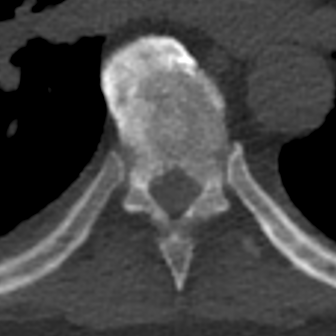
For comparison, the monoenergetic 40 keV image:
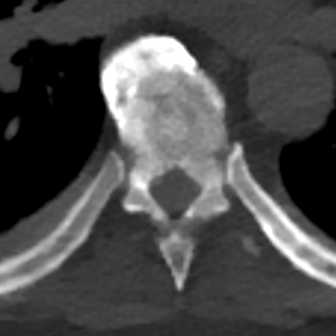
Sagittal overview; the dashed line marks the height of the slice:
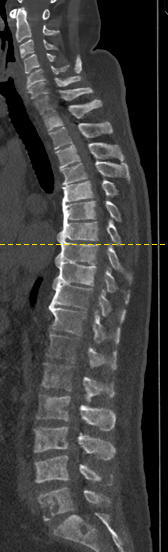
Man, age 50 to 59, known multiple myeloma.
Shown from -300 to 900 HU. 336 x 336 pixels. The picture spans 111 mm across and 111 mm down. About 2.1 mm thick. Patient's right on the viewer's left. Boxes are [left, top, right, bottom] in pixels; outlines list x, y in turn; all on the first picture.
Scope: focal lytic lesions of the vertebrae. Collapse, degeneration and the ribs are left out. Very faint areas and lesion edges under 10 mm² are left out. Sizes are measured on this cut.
Top picture: transverse CT image centered on the spine, monoenergetic 80 keV image; low-dose, no contrast.
The slice cuts parts of T7 and T8.
The vertebra's cross-section is at [101, 36, 251, 247].
Lesions:
No lytic lesion was outlined on this cut.